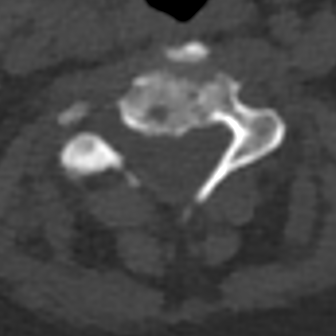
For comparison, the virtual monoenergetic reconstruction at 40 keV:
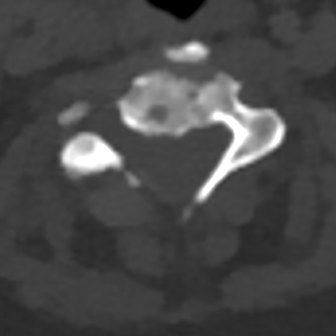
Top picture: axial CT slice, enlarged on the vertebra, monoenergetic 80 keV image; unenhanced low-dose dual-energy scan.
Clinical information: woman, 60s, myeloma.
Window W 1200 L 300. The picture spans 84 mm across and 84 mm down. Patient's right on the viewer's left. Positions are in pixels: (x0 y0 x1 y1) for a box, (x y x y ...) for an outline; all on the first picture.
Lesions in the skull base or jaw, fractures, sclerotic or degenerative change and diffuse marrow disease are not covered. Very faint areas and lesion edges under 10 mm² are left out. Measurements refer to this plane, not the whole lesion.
Cervical spine.
Levels in the slice: C3, C4 and C5.
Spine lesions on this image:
| Label | Size on this cut | Position |
|---|---|---|
| osteolytic lesion | 5 mm | (148 105 167 123) |